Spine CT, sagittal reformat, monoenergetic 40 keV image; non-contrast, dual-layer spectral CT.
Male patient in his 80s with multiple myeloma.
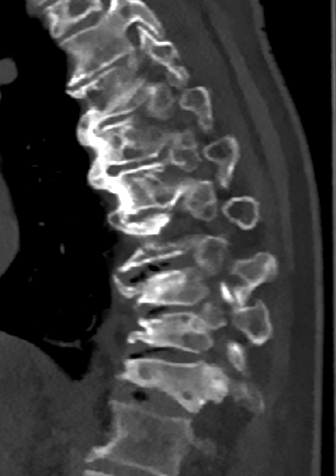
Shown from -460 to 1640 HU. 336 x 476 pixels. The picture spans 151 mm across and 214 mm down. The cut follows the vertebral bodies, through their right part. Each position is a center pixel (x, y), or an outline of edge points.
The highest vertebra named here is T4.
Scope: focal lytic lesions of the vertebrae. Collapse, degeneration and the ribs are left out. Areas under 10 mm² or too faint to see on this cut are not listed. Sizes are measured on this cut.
Levels shown: T4 to L1.
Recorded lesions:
[{"label": "focal osteolytic lesion", "size": "partly shown", "location": "center (79, 8)"},
{"label": "focal osteolytic lesion", "size": "8 x 4 mm", "location": "center (131, 152)"},
{"label": "focal osteolytic lesion", "size": "5 x 4 mm", "location": "center (161, 199)"},
{"label": "focal osteolytic lesion", "size": "5 x 3 mm", "location": "center (187, 395)"},
{"label": "focal osteolytic lesion", "size": "6 x 4 mm", "location": "center (147, 445)"}]